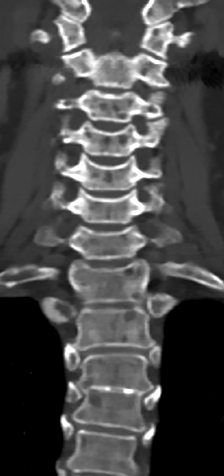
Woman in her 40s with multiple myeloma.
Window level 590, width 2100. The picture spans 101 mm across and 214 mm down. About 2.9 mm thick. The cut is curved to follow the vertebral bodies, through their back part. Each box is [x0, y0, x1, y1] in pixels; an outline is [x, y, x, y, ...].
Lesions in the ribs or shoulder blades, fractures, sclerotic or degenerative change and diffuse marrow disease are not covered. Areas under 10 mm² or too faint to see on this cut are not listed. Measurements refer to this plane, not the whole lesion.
Spine CT, coronal reformat, virtual monoenergetic reconstruction at 40 keV; low-dose, no contrast.
Levels shown: C1 to T5.
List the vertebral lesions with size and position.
5 mm focal osteolytic lesion, at [104, 171, 111, 181]. 6 mm focal osteolytic lesion, at [125, 311, 134, 321]. Focal osteolytic lesion, 5 mm, at [83, 379, 92, 387]. 6 mm focal osteolytic lesion, at [91, 395, 101, 406].
In all, four focal osteolytic lesions on this image.